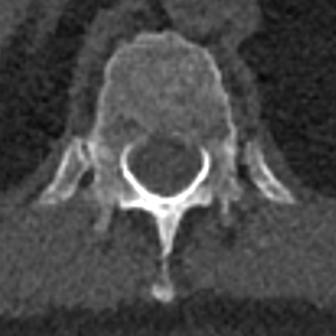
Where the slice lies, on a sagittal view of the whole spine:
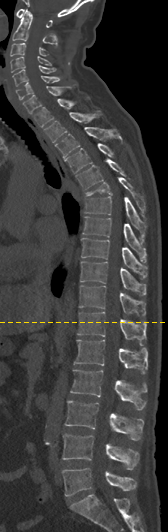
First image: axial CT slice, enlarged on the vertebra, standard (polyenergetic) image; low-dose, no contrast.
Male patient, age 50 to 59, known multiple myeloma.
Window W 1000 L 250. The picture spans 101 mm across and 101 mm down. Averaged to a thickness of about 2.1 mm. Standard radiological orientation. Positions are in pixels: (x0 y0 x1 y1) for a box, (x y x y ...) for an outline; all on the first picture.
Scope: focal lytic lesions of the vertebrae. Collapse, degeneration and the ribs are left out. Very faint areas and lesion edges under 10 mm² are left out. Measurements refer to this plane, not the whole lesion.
Level: T12.
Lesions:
8 by 5 mm focal lytic lesion, at (112 116 139 131). 7 by 5 mm focal lytic lesion, at (206 119 227 138).
Summary: two focal lytic lesions.